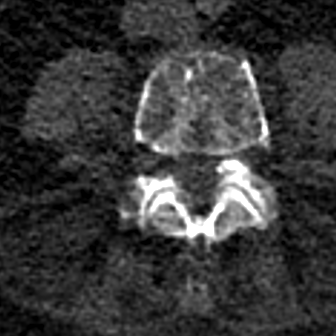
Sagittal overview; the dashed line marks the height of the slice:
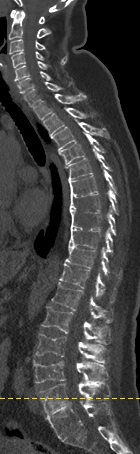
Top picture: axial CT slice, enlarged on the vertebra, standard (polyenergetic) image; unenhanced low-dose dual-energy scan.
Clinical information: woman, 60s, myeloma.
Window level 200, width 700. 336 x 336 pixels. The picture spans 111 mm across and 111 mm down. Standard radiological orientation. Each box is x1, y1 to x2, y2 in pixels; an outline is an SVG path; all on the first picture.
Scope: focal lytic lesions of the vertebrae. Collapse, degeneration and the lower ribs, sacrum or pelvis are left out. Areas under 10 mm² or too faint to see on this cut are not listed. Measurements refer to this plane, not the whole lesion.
Levels in the slice: L4 and L5.
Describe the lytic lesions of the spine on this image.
| Finding | Size | Location |
|---|---|---|
| lytic lesion | 2.0 x 1.0 cm, mean about 50 HU | x1=141 y1=77 x2=175 y2=138 |
| lytic lesion | 1.2 x 0.9 cm, mean about 50 HU | seen as 3 separate areas, of which the first was measured, x1=202 y1=66 x2=238 y2=94, x1=190 y1=103 x2=212 y2=145 and x1=225 y1=101 x2=241 y2=125 |